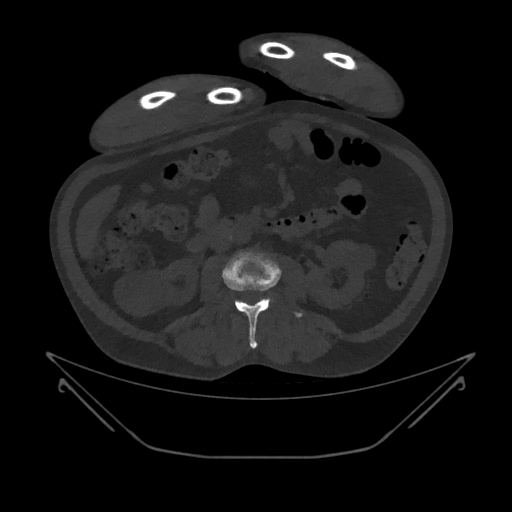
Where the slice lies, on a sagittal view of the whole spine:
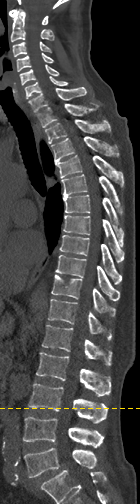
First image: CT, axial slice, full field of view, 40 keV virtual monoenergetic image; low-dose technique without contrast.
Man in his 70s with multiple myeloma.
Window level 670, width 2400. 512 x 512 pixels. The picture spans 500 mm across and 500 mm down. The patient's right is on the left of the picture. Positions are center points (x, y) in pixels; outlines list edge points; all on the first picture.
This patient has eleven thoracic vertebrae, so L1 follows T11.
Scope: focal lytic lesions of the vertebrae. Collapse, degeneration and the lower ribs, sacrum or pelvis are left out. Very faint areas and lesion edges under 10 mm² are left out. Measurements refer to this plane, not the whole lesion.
This is L3.
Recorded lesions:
No focal lytic lesion is marked on this image.